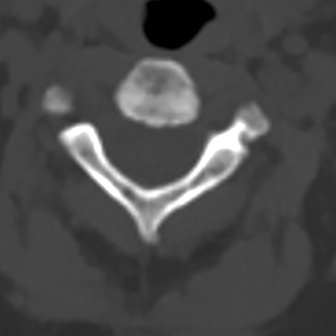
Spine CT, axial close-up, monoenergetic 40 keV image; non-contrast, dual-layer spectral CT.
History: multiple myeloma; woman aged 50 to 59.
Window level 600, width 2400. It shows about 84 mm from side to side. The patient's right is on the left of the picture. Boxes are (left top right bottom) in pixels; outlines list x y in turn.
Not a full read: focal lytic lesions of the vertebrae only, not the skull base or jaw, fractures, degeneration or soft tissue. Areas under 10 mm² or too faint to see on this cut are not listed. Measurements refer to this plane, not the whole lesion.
This is C2.
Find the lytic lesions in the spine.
No lytic lesion was outlined on this cut.